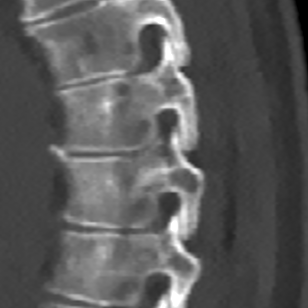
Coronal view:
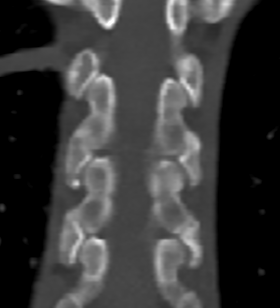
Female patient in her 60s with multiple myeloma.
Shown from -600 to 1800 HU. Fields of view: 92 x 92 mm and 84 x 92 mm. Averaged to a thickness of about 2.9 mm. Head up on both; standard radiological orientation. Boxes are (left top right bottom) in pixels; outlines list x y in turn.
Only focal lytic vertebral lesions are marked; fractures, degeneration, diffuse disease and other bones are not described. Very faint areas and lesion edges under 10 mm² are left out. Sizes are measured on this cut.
Two enlarged CT reformats of a vertebra, sagittal then coronal, virtual monoenergetic reconstruction at 40 keV; low-dose, no contrast.
Thoracic spine.
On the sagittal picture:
- Focal osteolytic lesion, 0.6 x 0.4 cm, at (83 33 95 53).
- Focal osteolytic lesion, 0.7 x 0.3 cm, at (132 120 147 140).
- Focal osteolytic lesion, 0.5 x 0.3 cm, at (132 199 144 214).
- Focal osteolytic lesion, 0.8 x 0.4 cm, at (114 278 137 299).
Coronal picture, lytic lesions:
- Focal osteolytic lesion, 0.6 x 0.4 cm, at (170 126 182 144).
- Focal osteolytic lesion, 0.4 x 0.4 cm, at (167 204 179 216).
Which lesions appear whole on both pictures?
Sagittal (132 120 147 140) matches coronal (170 126 182 144); AP 5 mm, transverse 4 mm, craniocaudal 6 mm.
The lesion at (132 199 144 214) (sagittal) is the one at (167 204 179 216) (coronal): 4 mm front to back, 4 mm side to side, 5 mm tall.